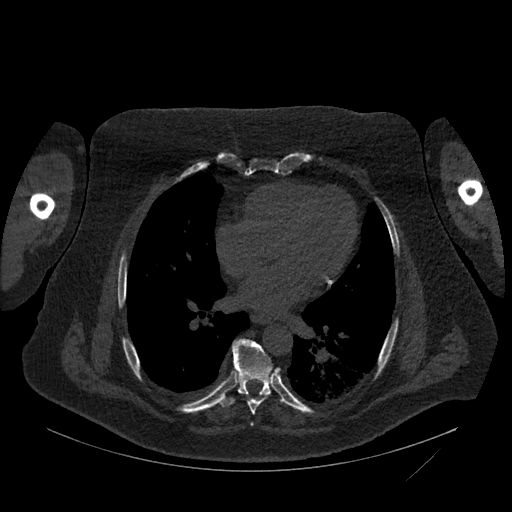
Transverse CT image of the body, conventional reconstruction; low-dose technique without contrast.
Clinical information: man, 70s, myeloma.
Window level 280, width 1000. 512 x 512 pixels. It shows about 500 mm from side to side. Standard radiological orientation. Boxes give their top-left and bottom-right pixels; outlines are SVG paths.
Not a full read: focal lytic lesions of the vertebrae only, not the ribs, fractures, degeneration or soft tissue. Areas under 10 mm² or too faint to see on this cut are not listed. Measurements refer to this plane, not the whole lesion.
The slice lies in the thoracic spine.
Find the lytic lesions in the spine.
| Finding | Size | Location |
|---|---|---|
| lytic lesion | 17 mm, about 60 HU inside | x1=239 y1=346 x2=255 y2=357 |